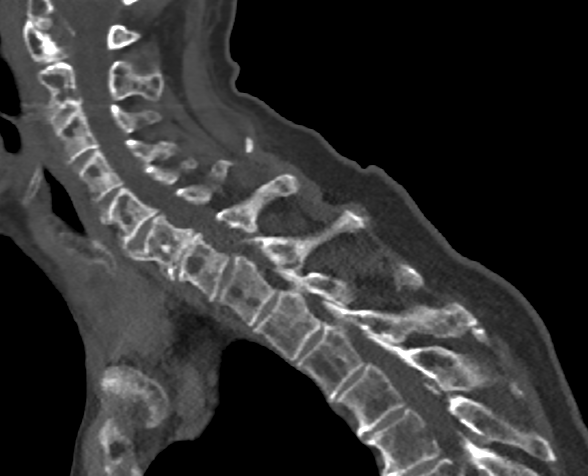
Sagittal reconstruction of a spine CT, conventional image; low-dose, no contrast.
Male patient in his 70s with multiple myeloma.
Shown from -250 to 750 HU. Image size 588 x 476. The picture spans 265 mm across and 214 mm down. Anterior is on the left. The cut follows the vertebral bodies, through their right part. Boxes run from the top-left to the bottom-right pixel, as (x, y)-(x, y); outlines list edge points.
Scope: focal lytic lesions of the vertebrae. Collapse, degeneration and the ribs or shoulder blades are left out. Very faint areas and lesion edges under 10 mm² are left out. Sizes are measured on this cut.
The image shows C1 to T6.
Recorded lesions:
Osteolytic lesion, 10 mm, at (30, 35)-(41, 54).
Osteolytic lesion, 17 mm, outline (45, 75) (62, 76) (62, 87) (71, 89) (75, 97) (67, 97) (63, 101) (60, 101) (58, 99) (60, 88) (54, 84) (47, 83) (45, 81).
Osteolytic lesion, 8 mm, at (64, 121)-(77, 137).
Osteolytic lesion, 5 mm, at (88, 165)-(98, 175).
Osteolytic lesion, 12 mm, at (120, 197)-(130, 223).
Osteolytic lesion, 9 mm, at (188, 257)-(202, 273).
Osteolytic lesion, 6 mm, at (231, 287)-(241, 296).
Osteolytic lesion, 6 mm, at (246, 298)-(258, 305).
Osteolytic lesion, 6 mm, at (264, 325)-(276, 334).
Osteolytic lesion, 15 mm, outline (316, 355) (322, 355) (332, 367) (332, 370) (338, 374) (339, 378) (336, 381) (316, 373) (311, 364) (311, 360).
Osteolytic lesion, 5 mm, at (335, 359)-(343, 366).
Osteolytic lesion, 16 mm, outline (382, 385) (385, 387) (384, 390) (390, 394) (393, 401) (386, 409) (376, 412) (374, 417) (369, 417) (368, 412) (373, 412) (374, 410) (368, 403) (372, 399) (381, 396).
Osteolytic lesion, 14 mm, at (420, 353)-(451, 365).
Osteolytic lesion, 6 mm, at (418, 429)-(430, 437).
Osteolytic lesion, partly visible, at (440, 466)-(458, 475).